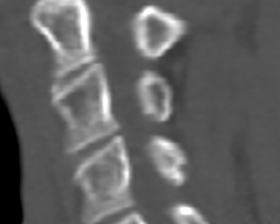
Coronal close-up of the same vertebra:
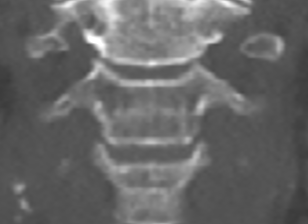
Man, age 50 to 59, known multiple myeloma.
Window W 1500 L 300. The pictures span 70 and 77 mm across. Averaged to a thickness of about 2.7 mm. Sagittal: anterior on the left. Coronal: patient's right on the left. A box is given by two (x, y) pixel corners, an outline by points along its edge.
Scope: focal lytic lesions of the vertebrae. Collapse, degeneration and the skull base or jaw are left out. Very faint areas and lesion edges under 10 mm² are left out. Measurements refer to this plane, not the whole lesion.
Two enlarged CT reformats of a vertebra, sagittal then coronal, conventional reconstruction; low-dose, no contrast.
Cervical spine.
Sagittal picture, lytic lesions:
7 by 5 mm osteolytic lesion, at (65, 90)-(84, 118).
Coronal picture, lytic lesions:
10 by 7 mm osteolytic lesion, at (94, 82)-(130, 112).
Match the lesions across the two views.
Sagittal (65, 90)-(84, 118) matches coronal (94, 82)-(130, 112); AP 5 mm, transverse 9 mm, craniocaudal 8 mm.